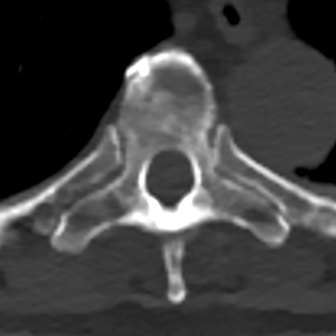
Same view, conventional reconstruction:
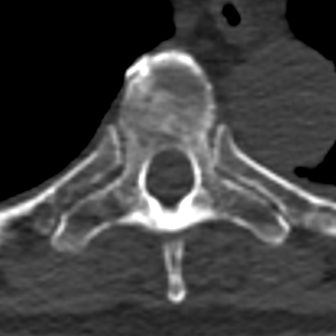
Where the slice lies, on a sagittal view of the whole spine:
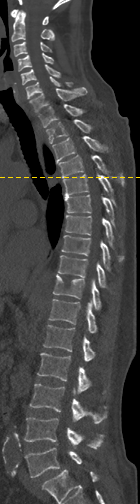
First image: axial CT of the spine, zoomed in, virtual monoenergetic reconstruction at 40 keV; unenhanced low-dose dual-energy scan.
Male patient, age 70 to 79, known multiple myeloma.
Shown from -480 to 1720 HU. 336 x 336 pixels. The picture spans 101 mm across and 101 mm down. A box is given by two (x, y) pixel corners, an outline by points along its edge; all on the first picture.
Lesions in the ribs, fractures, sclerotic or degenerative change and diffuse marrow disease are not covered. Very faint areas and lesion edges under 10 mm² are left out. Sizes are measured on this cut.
Levels in the slice: T4 and T5.
T5 lies at (51, 69)-(288, 251).
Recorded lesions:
No lytic lesion is recorded on this cut.